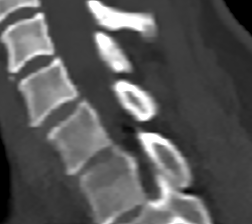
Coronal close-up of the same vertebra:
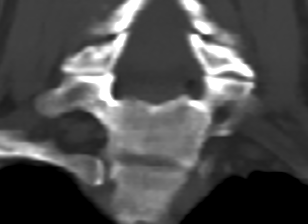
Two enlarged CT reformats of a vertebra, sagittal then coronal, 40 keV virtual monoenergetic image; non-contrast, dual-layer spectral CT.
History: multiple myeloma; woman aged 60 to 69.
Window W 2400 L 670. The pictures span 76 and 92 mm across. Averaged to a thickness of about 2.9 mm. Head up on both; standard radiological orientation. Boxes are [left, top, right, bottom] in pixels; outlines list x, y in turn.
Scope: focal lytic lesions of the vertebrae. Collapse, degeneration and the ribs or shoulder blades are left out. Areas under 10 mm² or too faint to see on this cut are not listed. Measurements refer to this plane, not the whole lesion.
Region: cervical and thoracic spine.
The pictures are centered on C7. Neighbors in view: C4, C5, C6, T1 and T2.
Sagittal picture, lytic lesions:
No lytic lesion is recorded on this cut.
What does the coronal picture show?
No focal lytic lesion is marked on this image.